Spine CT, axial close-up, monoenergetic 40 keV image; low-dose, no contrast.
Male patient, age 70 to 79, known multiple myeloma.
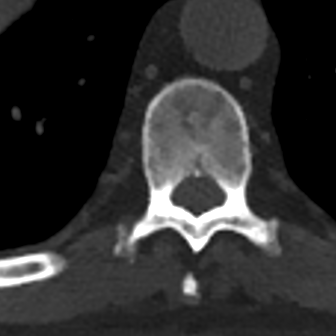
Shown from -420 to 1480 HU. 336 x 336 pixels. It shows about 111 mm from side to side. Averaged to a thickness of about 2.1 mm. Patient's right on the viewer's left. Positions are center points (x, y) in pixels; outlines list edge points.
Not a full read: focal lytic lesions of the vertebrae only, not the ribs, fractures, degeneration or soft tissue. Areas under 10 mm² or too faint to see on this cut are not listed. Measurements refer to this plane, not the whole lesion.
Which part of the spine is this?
Region: thoracic spine.
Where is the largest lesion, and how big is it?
No lytic lesion was outlined on this cut.